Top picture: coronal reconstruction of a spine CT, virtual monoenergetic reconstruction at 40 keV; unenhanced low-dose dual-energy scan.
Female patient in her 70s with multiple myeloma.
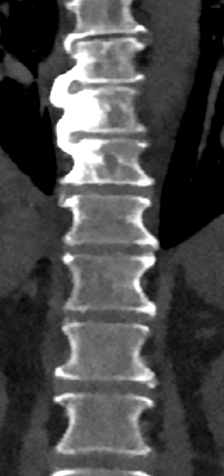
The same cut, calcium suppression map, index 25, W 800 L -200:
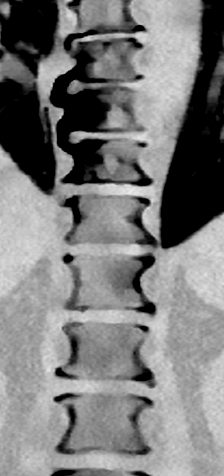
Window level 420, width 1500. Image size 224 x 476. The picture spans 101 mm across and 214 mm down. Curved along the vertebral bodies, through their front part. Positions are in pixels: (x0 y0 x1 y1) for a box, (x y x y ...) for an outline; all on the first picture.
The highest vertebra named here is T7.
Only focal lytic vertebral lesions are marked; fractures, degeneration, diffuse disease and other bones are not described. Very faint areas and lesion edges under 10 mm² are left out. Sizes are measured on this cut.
Levels shown: T7 to L3.
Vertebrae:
T7: (64 0 145 46)
T8: (51 38 143 93)
T9: (51 87 143 140)
T10: (58 140 152 184)
T11: (61 195 156 246)
T12: (64 255 154 314)
L1: (55 323 154 383)
L2: (55 393 152 454)
L3: (53 470 148 475)
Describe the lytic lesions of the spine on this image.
Partly shown focal osteolytic lesion, at (107 0 122 24).
10 x 6 mm focal osteolytic lesion, at (105 153 117 173).